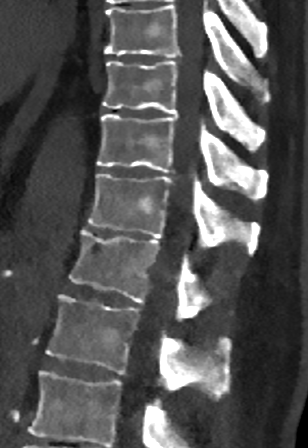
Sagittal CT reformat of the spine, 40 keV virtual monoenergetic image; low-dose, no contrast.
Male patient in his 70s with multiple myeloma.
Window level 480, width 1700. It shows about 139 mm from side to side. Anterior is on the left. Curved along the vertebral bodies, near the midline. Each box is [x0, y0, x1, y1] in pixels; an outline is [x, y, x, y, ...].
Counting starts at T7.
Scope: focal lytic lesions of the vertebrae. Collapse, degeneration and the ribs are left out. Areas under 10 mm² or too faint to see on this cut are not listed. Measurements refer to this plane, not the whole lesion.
Vertebrae in view: T7 to L2.
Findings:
Osteolytic lesion, 0.6 x 0.5 cm, at [91, 243, 101, 253].
Summary: one osteolytic lesion.